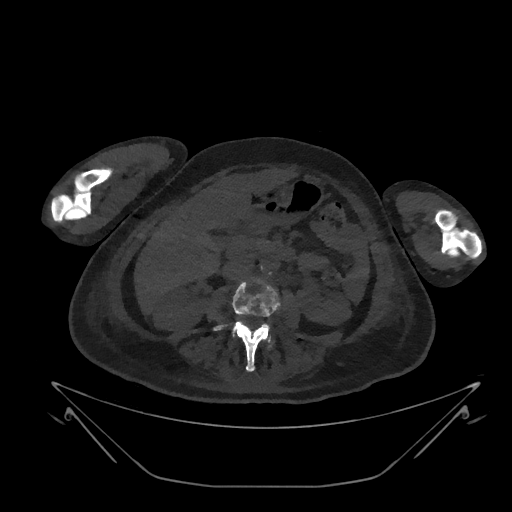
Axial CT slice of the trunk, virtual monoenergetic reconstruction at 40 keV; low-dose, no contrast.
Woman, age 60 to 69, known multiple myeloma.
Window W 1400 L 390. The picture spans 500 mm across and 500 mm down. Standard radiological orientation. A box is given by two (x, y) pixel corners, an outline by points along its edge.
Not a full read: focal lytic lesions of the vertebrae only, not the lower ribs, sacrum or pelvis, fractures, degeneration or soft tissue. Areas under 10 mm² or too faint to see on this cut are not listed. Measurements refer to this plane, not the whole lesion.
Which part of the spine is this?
Lumbar spine.
The vertebra's cross-section is at (213, 282)-(279, 370).
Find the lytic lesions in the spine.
- 21 by 13 mm focal lytic lesion, in 5 parts (size of the first), (244, 282)-(264, 295), (235, 297)-(248, 307), (251, 298)-(261, 313), (265, 299)-(270, 304) and (268, 307)-(271, 312).